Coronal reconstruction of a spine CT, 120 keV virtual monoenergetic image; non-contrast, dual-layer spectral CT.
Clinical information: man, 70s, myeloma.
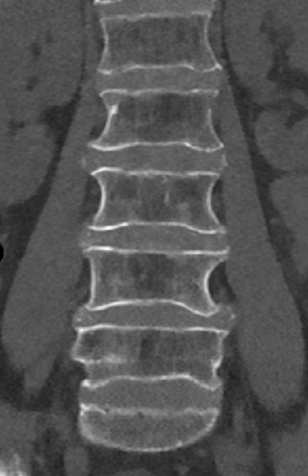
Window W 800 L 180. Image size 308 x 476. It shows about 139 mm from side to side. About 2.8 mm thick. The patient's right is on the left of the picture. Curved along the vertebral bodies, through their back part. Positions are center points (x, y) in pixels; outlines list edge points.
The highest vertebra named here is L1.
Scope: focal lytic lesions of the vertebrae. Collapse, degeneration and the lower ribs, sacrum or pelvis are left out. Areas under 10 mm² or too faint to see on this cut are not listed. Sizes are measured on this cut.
The image shows L1 to L5.
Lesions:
| Label | Size on this cut | Position |
|---|---|---|
| lytic lesion | 9 x 6 mm | center (170, 114) |
| lytic lesion | 20 x 8 mm | outline (155, 177) (159, 177) (157, 189) (162, 197) (159, 205) (149, 213) (150, 219) (146, 219) (146, 207) (144, 203) (147, 198) (144, 190) (144, 179) (153, 179) |